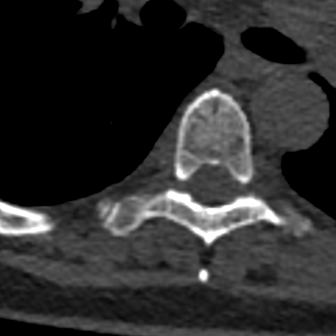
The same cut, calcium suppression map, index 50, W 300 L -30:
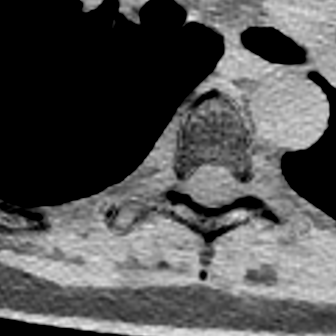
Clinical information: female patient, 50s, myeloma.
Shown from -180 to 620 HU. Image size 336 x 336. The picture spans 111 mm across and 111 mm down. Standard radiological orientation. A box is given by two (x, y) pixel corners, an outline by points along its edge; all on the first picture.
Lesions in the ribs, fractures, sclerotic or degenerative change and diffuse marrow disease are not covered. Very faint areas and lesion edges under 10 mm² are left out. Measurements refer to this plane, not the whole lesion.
First image: axial CT slice, enlarged on the vertebra, conventional reconstruction; non-contrast, dual-layer spectral CT.
The slice lies in the thoracic spine.
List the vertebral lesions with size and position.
[{"label": "focal osteolytic lesion", "size": "6 mm", "location": "(230, 139)-(243, 154)"}]